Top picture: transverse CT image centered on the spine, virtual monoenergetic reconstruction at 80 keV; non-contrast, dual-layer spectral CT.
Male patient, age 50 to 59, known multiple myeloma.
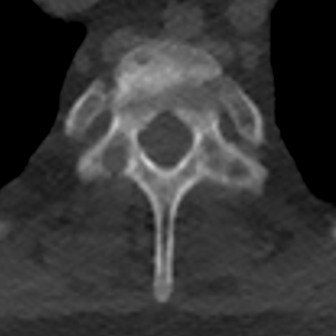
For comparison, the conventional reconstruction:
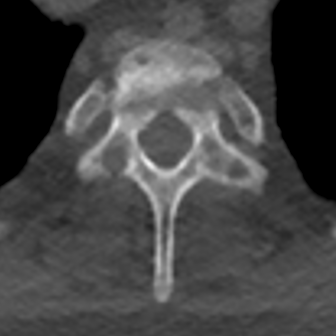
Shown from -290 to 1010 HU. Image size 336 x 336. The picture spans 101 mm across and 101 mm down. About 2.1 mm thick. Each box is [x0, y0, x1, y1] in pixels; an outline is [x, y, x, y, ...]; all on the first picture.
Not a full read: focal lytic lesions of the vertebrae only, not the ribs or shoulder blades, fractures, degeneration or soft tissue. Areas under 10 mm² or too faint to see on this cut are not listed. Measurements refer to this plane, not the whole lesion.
Region: thoracic spine.
Findings:
- Osteolytic lesion, 7 x 6 mm, at [105, 146, 124, 168].